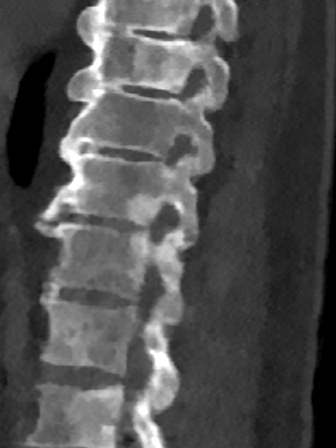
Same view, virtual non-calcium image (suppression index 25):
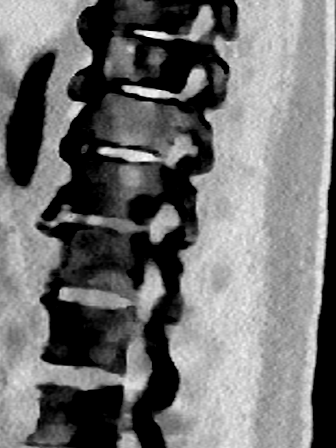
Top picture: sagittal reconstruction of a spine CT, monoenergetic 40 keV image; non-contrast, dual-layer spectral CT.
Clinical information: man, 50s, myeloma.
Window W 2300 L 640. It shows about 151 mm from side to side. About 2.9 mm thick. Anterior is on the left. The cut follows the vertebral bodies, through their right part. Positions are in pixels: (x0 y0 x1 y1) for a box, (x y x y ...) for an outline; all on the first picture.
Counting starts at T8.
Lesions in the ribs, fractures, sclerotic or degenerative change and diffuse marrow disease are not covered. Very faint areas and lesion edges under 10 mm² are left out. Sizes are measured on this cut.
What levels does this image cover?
The image shows T8 to L2.
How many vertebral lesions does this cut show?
One osteolytic lesion.
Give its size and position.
Osteolytic lesion, 4 mm, at (55 413 64 421).